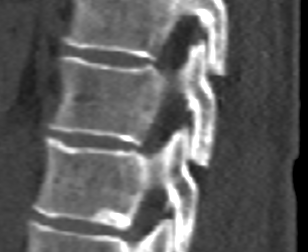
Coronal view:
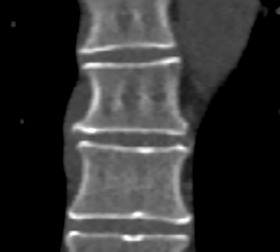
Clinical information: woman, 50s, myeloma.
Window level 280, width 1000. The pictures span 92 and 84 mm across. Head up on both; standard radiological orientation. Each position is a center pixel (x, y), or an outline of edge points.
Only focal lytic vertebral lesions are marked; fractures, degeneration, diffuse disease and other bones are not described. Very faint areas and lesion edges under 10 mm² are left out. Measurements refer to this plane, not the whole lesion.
Sagittal and coronal CT close-ups of one vertebra, conventional reconstruction; unenhanced low-dose dual-energy scan.
Region: thoracic spine.
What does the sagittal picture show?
0.9 x 0.7 cm focal lytic lesion, at center (87, 89).
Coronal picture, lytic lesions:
Focal lytic lesion, 0.5 x 0.4 cm, at center (124, 23). 0.5 x 0.2 cm focal lytic lesion, at center (106, 106). 0.9 x 0.5 cm focal lytic lesion, at center (129, 95). 0.8 x 0.4 cm focal lytic lesion, at center (158, 89).
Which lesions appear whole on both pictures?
Sagittal center (87, 89) matches coronal center (158, 89); AP 8 mm, transverse 5 mm, craniocaudal 8 mm.